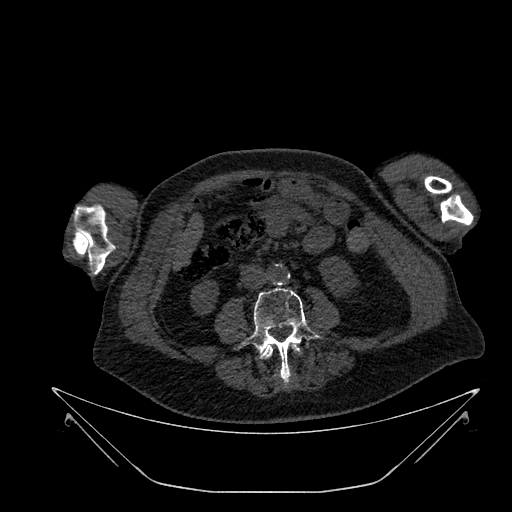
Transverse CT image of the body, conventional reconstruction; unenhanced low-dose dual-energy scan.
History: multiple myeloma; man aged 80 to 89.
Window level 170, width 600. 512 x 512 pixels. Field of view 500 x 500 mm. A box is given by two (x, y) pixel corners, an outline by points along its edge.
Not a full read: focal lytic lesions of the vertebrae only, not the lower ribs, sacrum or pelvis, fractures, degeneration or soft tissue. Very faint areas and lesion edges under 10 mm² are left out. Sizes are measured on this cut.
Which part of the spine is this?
Region: lumbar spine.
Levels in the slice: L3 and L4.
Vertebra: (234, 288)-(318, 380).
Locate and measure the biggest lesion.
- 20 x 10 mm lytic lesion, at (289, 296)-(299, 315); mean about 0 HU.